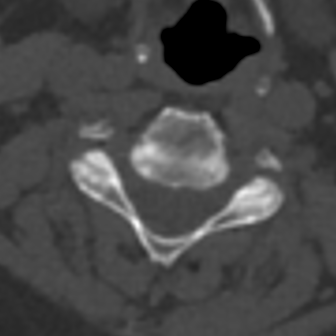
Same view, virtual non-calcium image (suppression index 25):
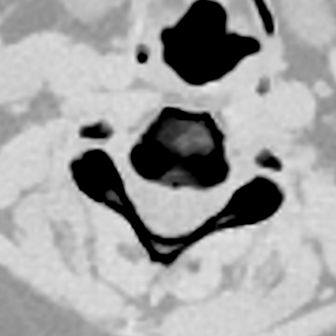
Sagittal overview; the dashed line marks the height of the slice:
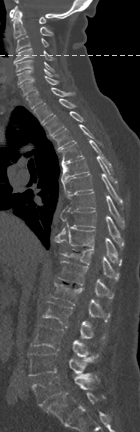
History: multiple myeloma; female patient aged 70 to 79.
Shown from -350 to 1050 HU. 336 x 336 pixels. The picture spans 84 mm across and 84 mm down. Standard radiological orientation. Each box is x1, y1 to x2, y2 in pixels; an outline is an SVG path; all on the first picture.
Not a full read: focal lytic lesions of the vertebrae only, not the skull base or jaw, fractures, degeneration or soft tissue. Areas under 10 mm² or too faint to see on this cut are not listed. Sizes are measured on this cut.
First image: axial CT slice, enlarged on the vertebra, conventional image; non-contrast, dual-layer spectral CT.
The slice cuts parts of C4 and C5.
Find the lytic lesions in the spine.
No focal lytic lesion is marked on this image.